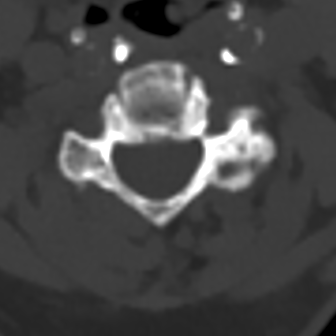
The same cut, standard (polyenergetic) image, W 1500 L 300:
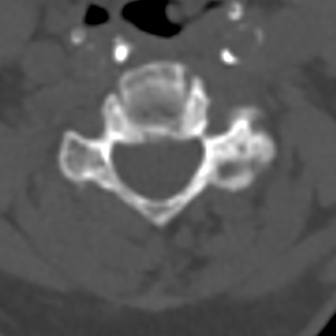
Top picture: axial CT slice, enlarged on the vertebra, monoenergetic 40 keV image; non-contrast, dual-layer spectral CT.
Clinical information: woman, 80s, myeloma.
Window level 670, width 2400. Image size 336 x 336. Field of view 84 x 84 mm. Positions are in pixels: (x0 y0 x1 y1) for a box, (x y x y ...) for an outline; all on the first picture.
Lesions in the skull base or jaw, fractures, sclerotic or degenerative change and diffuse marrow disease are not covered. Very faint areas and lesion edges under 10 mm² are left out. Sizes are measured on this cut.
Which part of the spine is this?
The slice lies in the cervical spine.
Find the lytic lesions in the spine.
No lytic lesion is recorded on this cut.